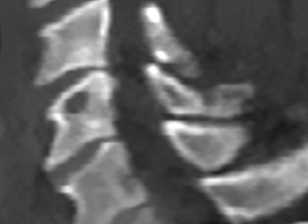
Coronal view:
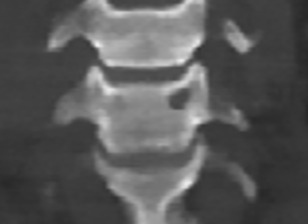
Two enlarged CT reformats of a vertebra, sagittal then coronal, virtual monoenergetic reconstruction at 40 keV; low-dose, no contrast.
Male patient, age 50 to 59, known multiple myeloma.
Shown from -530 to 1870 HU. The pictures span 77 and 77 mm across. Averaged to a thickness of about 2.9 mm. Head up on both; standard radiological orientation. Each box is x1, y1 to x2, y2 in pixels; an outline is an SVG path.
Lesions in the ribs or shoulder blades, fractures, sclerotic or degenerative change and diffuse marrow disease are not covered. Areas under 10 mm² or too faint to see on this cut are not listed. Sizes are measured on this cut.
Region: cervical spine.
Centered on C5. Also in view: C4, C6 and C7.
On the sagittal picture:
7 x 4 mm focal lytic lesion, at x1=65 y1=92 x2=88 y2=113.
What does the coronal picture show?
- 6 x 4 mm focal lytic lesion, at x1=169 y1=88 x2=189 y2=110.
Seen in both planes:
Sagittal x1=65 y1=92 x2=88 y2=113 matches coronal x1=169 y1=88 x2=189 y2=110; AP 6 mm, transverse 5 mm, craniocaudal 6 mm.